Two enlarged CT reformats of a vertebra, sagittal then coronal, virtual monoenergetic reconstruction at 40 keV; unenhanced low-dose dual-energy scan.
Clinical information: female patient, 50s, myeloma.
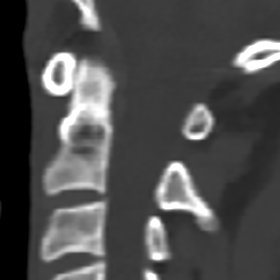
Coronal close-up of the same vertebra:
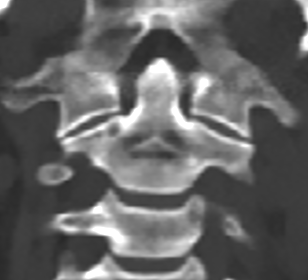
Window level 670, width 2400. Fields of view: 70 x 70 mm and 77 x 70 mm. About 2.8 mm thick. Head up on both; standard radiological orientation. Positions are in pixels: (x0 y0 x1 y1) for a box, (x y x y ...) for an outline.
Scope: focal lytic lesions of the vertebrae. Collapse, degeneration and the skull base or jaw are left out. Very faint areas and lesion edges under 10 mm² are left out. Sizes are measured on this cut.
The pictures show the cervical spine.
The pictures are centered on C2. Also in view: C1, C3 and C4.
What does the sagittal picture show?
0.6 x 0.4 cm focal osteolytic lesion, at (76 125 99 141).
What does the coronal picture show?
- 0.5 x 0.3 cm focal osteolytic lesion, at (123 135 140 148).
- 1.1 x 0.2 cm focal osteolytic lesion, at (131 149 174 158).
- 0.6 x 0.3 cm focal osteolytic lesion, at (164 130 184 148).
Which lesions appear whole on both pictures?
The lesion at (76 125 99 141) (sagittal) is the one at (164 130 184 148) (coronal): 6 mm front to back, 5 mm side to side, 5 mm tall.